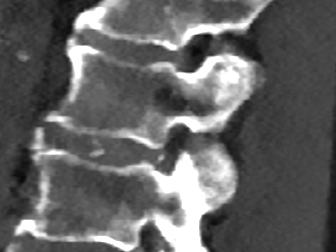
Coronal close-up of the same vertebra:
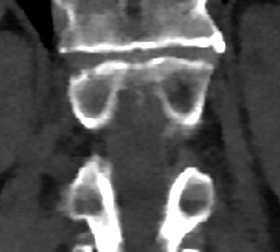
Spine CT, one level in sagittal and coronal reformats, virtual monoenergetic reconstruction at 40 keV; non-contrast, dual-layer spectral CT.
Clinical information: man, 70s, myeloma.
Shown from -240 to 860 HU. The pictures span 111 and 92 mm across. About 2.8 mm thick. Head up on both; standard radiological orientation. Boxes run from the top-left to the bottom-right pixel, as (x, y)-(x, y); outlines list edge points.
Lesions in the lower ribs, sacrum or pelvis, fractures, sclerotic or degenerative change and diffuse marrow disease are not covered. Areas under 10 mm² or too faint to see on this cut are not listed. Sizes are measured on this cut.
Region: thoracic and lumbar spine.
The pictures are centered on L1. Neighbors in view: T12 and L2.
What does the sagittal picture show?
11 by 7 mm osteolytic lesion, at (155, 87)-(186, 111).
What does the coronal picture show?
Osteolytic lesion, 9 by 6 mm, at (170, 83)-(189, 108).
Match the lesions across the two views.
Sagittal (155, 87)-(186, 111) matches coronal (170, 83)-(189, 108); AP 10 mm, transverse 6 mm, craniocaudal 8 mm.